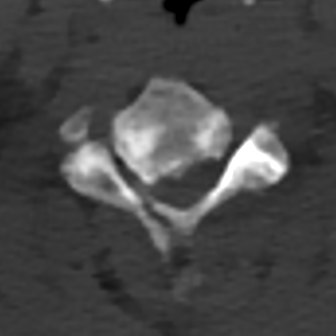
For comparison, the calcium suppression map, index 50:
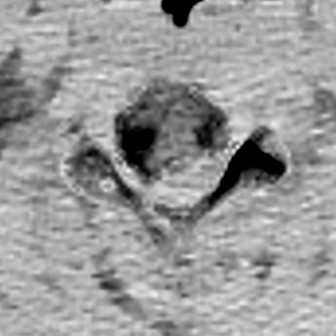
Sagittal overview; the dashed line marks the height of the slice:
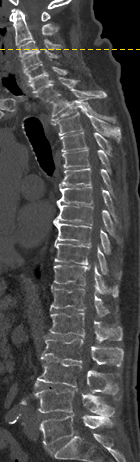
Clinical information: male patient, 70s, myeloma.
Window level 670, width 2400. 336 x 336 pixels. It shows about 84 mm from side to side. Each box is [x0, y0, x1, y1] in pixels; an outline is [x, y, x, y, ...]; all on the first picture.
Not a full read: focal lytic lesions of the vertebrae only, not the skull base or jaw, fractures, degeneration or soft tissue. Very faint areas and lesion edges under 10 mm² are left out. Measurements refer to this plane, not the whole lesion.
First image: spine CT, axial close-up, monoenergetic 40 keV image; low-dose technique without contrast.
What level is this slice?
Levels in the slice: C3 and C4.
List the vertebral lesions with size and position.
No lytic lesion was outlined on this cut.